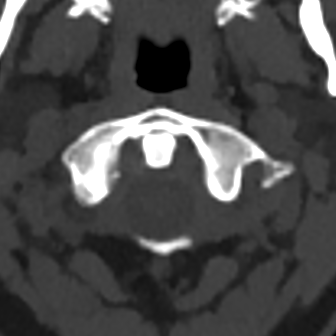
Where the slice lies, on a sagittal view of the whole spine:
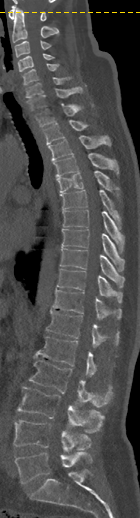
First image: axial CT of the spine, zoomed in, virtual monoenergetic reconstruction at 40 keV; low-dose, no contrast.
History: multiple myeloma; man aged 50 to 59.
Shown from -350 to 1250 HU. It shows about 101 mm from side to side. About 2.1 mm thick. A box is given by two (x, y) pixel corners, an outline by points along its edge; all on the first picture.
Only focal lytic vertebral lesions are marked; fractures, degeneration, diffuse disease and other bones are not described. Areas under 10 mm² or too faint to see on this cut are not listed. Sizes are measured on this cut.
Levels in the slice: C1 and C2.
C1 lies at (62, 109)-(292, 251).
Spine lesions on this image:
No focal lytic lesion is marked on this image.